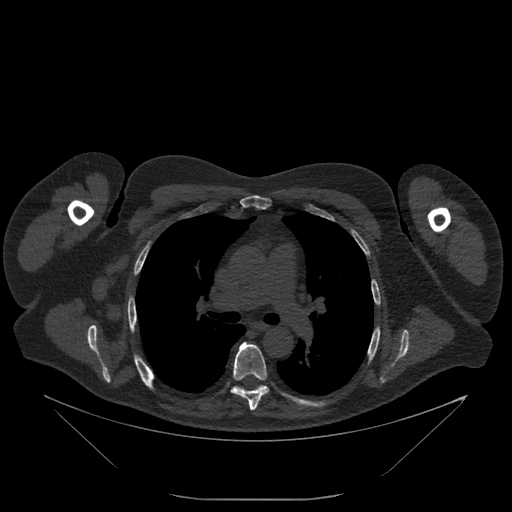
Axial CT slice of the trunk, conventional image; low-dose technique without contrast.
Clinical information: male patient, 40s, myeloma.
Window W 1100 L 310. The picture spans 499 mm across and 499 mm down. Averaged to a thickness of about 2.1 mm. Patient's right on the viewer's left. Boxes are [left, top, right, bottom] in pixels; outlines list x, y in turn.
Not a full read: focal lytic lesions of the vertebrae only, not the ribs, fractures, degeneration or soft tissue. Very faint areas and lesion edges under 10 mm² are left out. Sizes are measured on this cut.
Region: thoracic spine.
This is T6.
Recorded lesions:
No focal lytic lesion is marked on this image.